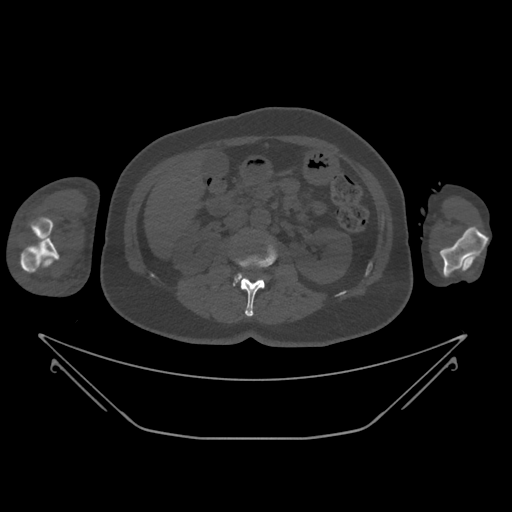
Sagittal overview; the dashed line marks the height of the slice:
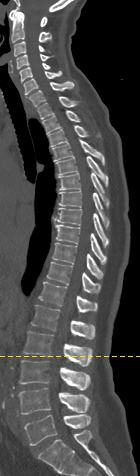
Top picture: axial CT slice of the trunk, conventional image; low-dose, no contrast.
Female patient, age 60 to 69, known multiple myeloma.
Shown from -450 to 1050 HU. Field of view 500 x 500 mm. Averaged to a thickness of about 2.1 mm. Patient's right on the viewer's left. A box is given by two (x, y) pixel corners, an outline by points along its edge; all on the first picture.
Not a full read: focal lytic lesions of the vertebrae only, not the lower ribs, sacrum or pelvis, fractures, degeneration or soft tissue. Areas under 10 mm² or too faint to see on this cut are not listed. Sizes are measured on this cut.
The slice cuts parts of L2 and L3.
L2 lies at (240, 257)-(274, 315).
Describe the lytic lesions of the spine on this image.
No focal lytic lesion is marked on this image.